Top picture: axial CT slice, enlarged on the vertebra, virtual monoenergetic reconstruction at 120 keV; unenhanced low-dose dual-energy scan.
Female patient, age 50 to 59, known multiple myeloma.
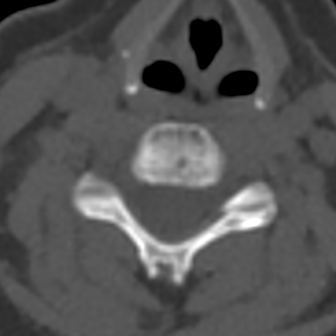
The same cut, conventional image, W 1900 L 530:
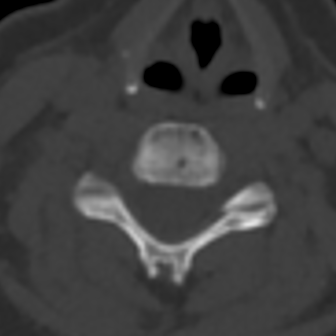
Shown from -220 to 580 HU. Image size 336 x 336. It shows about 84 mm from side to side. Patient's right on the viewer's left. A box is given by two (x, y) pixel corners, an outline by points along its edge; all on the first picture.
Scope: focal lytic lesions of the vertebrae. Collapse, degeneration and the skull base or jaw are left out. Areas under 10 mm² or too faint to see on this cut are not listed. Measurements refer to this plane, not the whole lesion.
Region: cervical spine.
Vertebra: (75, 120)-(275, 284).
Lesions:
No focal lytic lesion is marked on this image.